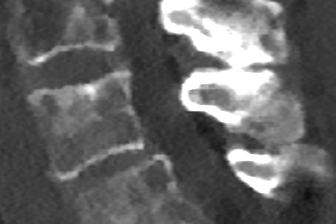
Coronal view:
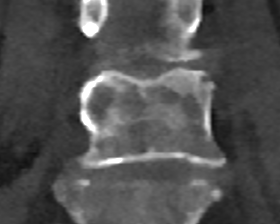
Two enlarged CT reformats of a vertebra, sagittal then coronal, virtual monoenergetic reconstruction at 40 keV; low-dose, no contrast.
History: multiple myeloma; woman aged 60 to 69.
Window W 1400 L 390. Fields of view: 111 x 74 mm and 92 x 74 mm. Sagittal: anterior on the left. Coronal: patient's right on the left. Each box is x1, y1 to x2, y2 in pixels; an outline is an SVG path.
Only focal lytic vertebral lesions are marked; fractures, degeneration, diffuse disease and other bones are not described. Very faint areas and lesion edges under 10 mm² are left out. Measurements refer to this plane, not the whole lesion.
Region: lumbar spine.
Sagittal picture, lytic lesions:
[{"label": "focal osteolytic lesion", "size": "partly visible", "location": "seen as 2 separate areas, outline M22 0H74L66 5L63 33L50 50H39L32 55L25 45V34L22 30L25 6Z and outline M87 0H101L113 7L112 15L97 14L94 17L107 23L106 36L102 40L95 38L96 25L84 9Z"},
{"label": "focal osteolytic lesion", "size": "7 mm", "location": "seen as 2 separate areas, of which the first was measured, x1=42 y1=95 x2=57 y2=115 and x1=40 y1=117 x2=51 y2=132"},
{"label": "focal osteolytic lesion", "size": "21 mm", "location": "outline M108 84H115L122 89L125 103L115 111L131 118L137 133L136 140L131 139L126 143H119L117 134L123 129L99 114L96 107L99 100L109 94Z"},
{"label": "focal osteolytic lesion", "size": "5 mm", "location": "x1=129 y1=190 x2=142 y2=204"},
{"label": "focal osteolytic lesion", "size": "10 mm", "location": "outline M159 162L163 165V170L169 180L164 191L154 192L144 180L146 176L141 172L150 166L156 167Z"}]
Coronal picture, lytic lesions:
[{"label": "focal osteolytic lesion", "size": "12 mm", "location": "outline M97 87L112 88L111 105L106 109V116L100 120H96L90 109V100L95 95Z"},
{"label": "focal osteolytic lesion", "size": "10 mm", "location": "seen as 2 separate areas, of which the first was measured, outline M132 92L144 98L147 104L144 111L147 115L136 116L129 108L127 99L128 94Z and outline M140 122L148 124L142 133V140L150 147L144 151L136 147L140 138L138 136L133 138L134 134L129 131L131 126Z"},
{"label": "focal osteolytic lesion", "size": "17 mm", "location": "outline M161 86L184 97L192 95L201 110V117L192 119L176 103L161 102V97L156 91Z"}]